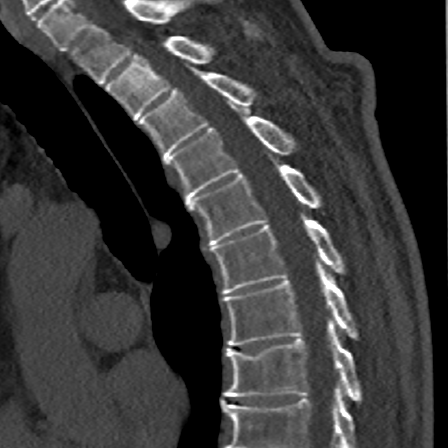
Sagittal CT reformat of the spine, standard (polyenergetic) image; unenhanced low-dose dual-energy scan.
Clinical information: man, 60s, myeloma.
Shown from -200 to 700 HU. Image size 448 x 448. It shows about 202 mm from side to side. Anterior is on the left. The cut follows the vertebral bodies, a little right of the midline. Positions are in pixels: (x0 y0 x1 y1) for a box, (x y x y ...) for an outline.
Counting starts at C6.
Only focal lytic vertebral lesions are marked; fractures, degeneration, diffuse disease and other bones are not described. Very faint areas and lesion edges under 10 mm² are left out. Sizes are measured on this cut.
Levels shown: C6 to T9.
Findings:
11 x 6 mm lytic lesion, at (81 37 102 54); attenuation near 100 HU.
8 x 3 mm lytic lesion, at (236 302 243 319).
12 x 5 mm lytic lesion, at (242 362 255 387).
8 x 5 mm lytic lesion, at (275 357 285 374).